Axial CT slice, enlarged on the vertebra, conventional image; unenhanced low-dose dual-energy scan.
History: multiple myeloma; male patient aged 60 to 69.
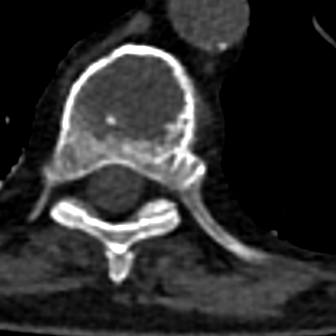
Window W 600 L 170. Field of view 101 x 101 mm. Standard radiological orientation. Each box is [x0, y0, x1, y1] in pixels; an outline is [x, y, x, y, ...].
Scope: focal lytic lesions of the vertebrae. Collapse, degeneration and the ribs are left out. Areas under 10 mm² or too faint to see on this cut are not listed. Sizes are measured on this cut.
Thoracic spine.
Levels in the slice: T7 and T8.
The vertebra's cross-section is at [51, 47, 193, 253].
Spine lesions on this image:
| Finding | Size | Location |
|---|---|---|
| focal osteolytic lesion | 33 x 27 mm | outline [126, 54, 163, 60, 183, 94, 185, 104, 164, 125, 162, 143, 156, 138, 153, 142, 119, 139, 111, 133, 98, 140, 86, 106, 80, 105, 77, 112, 77, 96, 89, 77] |